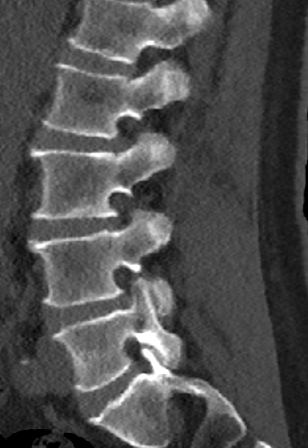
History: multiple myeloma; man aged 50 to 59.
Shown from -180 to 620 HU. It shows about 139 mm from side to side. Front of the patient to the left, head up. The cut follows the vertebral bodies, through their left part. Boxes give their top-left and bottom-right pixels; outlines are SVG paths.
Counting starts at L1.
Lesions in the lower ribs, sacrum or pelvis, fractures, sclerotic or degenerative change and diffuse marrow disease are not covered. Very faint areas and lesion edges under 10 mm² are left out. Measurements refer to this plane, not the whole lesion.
Sagittal CT reformat of the spine, virtual monoenergetic reconstruction at 80 keV; unenhanced low-dose dual-energy scan.
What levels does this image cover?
Levels shown: L1 to L5.
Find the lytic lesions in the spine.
- Focal lytic lesion, 10 by 5 mm, at x1=80 y1=93 x2=102 y2=103.